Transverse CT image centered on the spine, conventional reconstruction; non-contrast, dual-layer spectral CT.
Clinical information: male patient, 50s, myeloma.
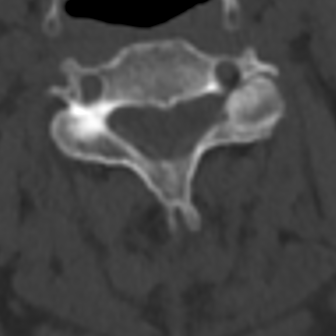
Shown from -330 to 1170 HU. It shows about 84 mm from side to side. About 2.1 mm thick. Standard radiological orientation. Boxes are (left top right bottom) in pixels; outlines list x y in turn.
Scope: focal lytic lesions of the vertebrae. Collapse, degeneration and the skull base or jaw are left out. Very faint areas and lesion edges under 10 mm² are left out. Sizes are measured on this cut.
Region: cervical spine.
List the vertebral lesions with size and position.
No lytic lesion was outlined on this cut.